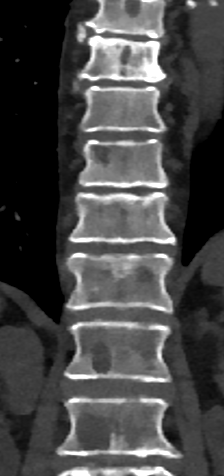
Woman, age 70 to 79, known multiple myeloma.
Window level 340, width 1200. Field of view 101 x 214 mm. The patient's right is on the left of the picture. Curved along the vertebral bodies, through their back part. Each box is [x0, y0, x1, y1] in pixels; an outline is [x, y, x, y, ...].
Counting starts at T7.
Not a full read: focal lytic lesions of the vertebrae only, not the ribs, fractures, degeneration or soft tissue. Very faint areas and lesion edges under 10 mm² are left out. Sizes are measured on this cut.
Coronal CT reformat of the spine, 40 keV virtual monoenergetic image; non-contrast, dual-layer spectral CT.
Vertebrae in view: T7 to L3.
Lesions:
[{"label": "osteolytic lesion", "size": "partly visible", "location": "[125, 0, 140, 16]"},
{"label": "osteolytic lesion", "size": "0.6 x 0.3 cm", "location": "[121, 50, 128, 63]"},
{"label": "osteolytic lesion", "size": "1.0 x 0.6 cm", "location": "[92, 146, 109, 163]"},
{"label": "osteolytic lesion", "size": "0.9 x 0.8 cm", "location": "[136, 266, 154, 282]"},
{"label": "osteolytic lesion", "size": "1.3 x 0.9 cm", "location": "outline [104, 344, 109, 349, 111, 364, 106, 372, 97, 372, 92, 367, 94, 355, 90, 350, 97, 345, 101, 346]"},
{"label": "osteolytic lesion", "size": "2.2 x 1.6 cm", "location": "outline [84, 413, 102, 416, 106, 422, 112, 416, 113, 422, 117, 421, 119, 423, 119, 435, 109, 434, 109, 446, 106, 449, 102, 447, 97, 449, 79, 448, 75, 427, 77, 418]"}]